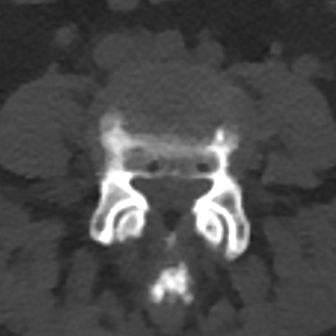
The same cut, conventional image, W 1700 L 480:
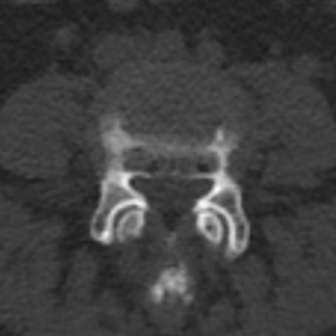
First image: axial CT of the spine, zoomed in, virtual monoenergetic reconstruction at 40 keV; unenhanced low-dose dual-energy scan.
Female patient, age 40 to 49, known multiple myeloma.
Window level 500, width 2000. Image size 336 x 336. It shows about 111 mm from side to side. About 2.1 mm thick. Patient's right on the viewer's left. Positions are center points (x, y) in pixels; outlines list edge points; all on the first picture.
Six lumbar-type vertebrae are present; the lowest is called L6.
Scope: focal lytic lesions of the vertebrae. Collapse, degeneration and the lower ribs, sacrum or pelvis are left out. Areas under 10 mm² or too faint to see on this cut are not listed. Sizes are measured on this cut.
The slice lies in the lumbar spine.
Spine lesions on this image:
No focal lytic lesion is marked on this image.